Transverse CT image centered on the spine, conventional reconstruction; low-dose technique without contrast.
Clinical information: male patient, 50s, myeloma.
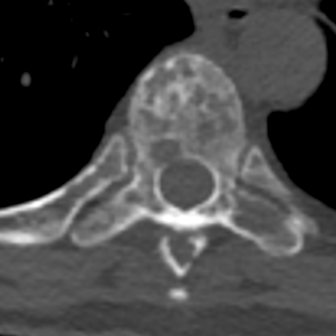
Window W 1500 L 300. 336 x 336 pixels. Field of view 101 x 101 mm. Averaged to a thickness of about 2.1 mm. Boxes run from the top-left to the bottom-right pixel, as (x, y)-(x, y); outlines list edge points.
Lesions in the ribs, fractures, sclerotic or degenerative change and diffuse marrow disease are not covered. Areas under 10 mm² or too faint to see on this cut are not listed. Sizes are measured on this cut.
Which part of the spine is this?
Region: thoracic spine.
The vertebra's cross-section is at (72, 51)-(302, 255).
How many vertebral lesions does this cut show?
Six lytic lesions.
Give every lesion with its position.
- 9 by 6 mm lytic lesion, at (170, 234)-(192, 262).
- 9 by 4 mm lytic lesion, at (144, 111)-(169, 131).
- 10 by 3 mm lytic lesion, at (149, 74)-(168, 102).
- 10 by 8 mm lytic lesion, at (150, 139)-(179, 164).
- 8 by 5 mm lytic lesion, in 2 parts (size of the first), (196, 90)-(220, 109) and (220, 116)-(234, 132).
- 7 by 5 mm lytic lesion, at (196, 120)-(215, 141).